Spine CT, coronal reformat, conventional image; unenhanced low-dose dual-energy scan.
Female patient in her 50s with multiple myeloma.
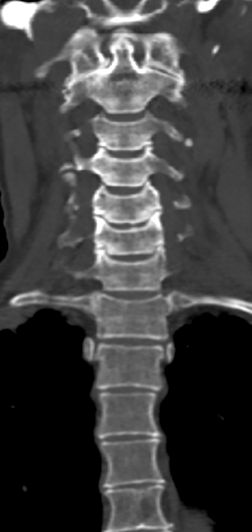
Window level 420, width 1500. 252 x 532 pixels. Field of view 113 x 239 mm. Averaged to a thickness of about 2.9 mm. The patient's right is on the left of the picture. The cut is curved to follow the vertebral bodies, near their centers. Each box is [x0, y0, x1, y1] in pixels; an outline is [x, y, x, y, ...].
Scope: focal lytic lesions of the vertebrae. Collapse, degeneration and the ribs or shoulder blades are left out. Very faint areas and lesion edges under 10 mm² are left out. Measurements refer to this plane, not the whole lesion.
Vertebrae in view: C1 to T5.
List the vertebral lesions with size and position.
[{"label": "osteolytic lesion", "size": "0.9 x 0.5 cm", "location": "[140, 499, 152, 518]"}]